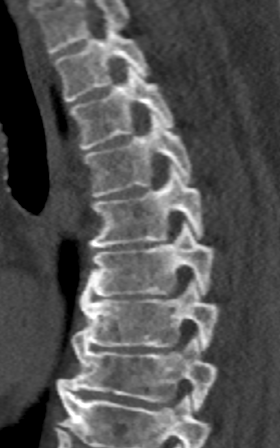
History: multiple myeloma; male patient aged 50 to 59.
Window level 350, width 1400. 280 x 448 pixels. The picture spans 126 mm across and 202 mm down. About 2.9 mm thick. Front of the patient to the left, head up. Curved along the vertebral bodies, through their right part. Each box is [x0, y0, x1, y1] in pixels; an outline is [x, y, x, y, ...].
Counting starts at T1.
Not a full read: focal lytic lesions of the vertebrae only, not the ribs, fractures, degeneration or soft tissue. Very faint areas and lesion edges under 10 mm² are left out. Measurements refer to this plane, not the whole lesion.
Sagittal CT reformat of the spine, standard (polyenergetic) image; non-contrast, dual-layer spectral CT.
Levels shown: T1 to T10.
Vertebrae:
T1: [36, 0, 128, 52]
T2: [53, 25, 148, 101]
T3: [70, 66, 174, 148]
T4: [84, 114, 191, 196]
T5: [90, 166, 204, 247]
T6: [86, 223, 213, 295]
T7: [79, 281, 217, 348]
T8: [58, 331, 217, 409]
T9: [58, 384, 210, 447]
T10: [56, 429, 180, 447]
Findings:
| Finding | Size | Location |
|---|---|---|
| focal osteolytic lesion | 7 by 5 mm | [105, 159, 118, 171] |
| focal osteolytic lesion | 6 by 4 mm | [134, 204, 143, 217] |
| focal osteolytic lesion | 7 by 6 mm | [114, 424, 126, 436] |